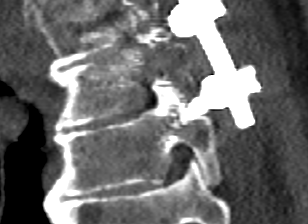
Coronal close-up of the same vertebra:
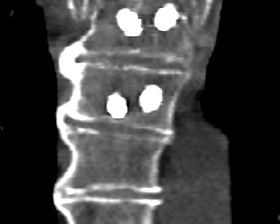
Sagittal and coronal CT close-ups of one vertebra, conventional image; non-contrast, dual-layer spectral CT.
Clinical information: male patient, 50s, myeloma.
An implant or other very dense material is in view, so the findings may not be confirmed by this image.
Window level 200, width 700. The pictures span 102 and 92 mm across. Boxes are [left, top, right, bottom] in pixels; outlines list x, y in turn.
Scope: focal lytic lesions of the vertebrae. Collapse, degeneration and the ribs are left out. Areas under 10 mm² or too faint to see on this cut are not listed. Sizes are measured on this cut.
Thoracic spine.
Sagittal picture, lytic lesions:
Partly shown osteolytic lesion, at [80, 204, 101, 223].
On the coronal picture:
Partly shown osteolytic lesion, at [75, 203, 98, 223].